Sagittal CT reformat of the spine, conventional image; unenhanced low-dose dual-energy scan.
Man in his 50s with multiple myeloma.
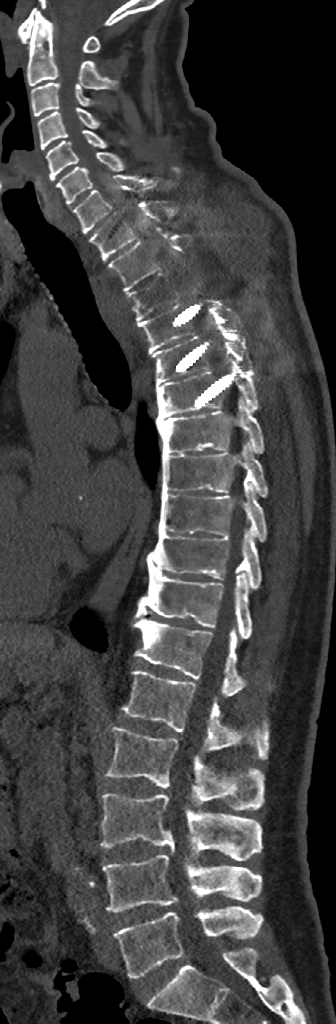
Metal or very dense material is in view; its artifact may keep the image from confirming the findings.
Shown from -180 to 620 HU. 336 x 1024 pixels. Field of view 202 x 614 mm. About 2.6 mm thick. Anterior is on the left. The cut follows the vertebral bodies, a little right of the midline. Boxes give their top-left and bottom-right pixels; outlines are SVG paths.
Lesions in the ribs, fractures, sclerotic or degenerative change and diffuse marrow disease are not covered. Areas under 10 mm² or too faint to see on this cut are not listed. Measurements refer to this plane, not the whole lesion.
The image shows C1 to L5.
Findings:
| Finding | Size | Location |
|---|---|---|
| focal lytic lesion | 6 x 3 mm | x1=43 y1=41 x2=47 y2=49 |
| focal lytic lesion | 7 x 5 mm | x1=62 y1=147 x2=70 y2=157 |
| focal lytic lesion | 11 x 9 mm | x1=172 y1=433 x2=187 y2=448 |
| focal lytic lesion | 20 x 16 mm | x1=169 y1=458 x2=195 y2=488 |
| focal lytic lesion | 19 x 12 mm | x1=167 y1=497 x2=187 y2=528 |
| focal lytic lesion | 17 x 8 mm | x1=165 y1=539 x2=179 y2=564 |
| focal lytic lesion | 9 x 6 mm | x1=124 y1=937 x2=134 y2=950 |